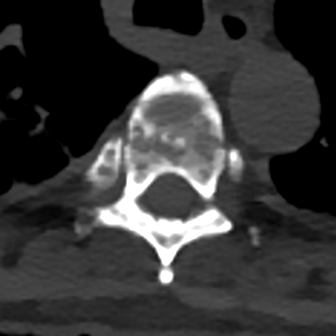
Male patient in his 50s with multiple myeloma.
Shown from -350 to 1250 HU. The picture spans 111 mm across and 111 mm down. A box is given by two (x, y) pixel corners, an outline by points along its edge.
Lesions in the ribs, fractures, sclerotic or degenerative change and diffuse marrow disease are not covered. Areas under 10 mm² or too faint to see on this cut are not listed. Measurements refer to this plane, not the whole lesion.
Axial CT slice, enlarged on the vertebra, virtual monoenergetic reconstruction at 40 keV; low-dose technique without contrast.
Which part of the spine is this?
Thoracic spine.
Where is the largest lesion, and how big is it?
Lytic lesion, 18 x 7 mm, seen as 2 separate areas, of which the first was measured, outline (136, 127) (143, 130) (146, 138) (159, 141) (174, 149) (183, 150) (183, 153) (178, 156) (178, 161) (175, 163) (154, 149) (139, 151) (134, 148) (133, 142) (138, 136) and outline (206, 121) (209, 122) (210, 133) (218, 139) (211, 160) (193, 147) (196, 141) (196, 128) (203, 126).